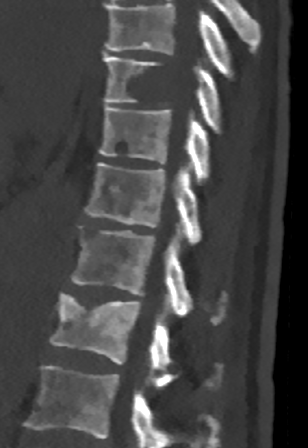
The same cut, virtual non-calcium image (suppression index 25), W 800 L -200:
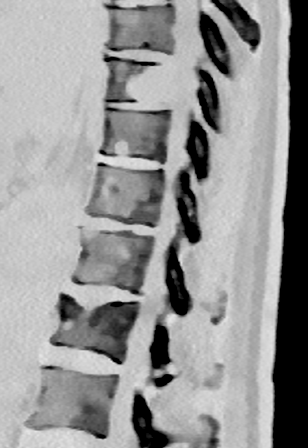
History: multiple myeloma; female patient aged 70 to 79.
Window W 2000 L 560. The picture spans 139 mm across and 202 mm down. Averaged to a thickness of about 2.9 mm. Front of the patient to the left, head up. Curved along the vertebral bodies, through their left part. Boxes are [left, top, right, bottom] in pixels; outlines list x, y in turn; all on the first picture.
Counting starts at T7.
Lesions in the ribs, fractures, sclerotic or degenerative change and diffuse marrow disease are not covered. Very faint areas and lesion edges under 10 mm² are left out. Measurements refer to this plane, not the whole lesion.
Top picture: sagittal reconstruction of a spine CT, virtual monoenergetic reconstruction at 40 keV; low-dose technique without contrast.
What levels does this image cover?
Vertebrae in view: T7 to L2.
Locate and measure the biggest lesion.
3.1 x 1.4 cm lytic lesion, outline [167, 61, 182, 61, 188, 64, 188, 69, 181, 76, 181, 81, 178, 84, 160, 87, 151, 98, 142, 101, 126, 94, 126, 79, 132, 74, 142, 72, 150, 66, 159, 66].
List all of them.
3.1 x 1.4 cm lytic lesion, outline [167, 61, 182, 61, 188, 64, 188, 69, 181, 76, 181, 81, 178, 84, 160, 87, 151, 98, 142, 101, 126, 94, 126, 79, 132, 74, 142, 72, 150, 66, 159, 66].
0.8 x 0.6 cm lytic lesion, at [115, 140, 127, 155].
1.5 x 0.5 cm lytic lesion, at [102, 178, 113, 210].
0.6 x 0.4 cm lytic lesion, at [85, 230, 96, 238].
0.4 x 0.3 cm lytic lesion, at [63, 322, 71, 329].